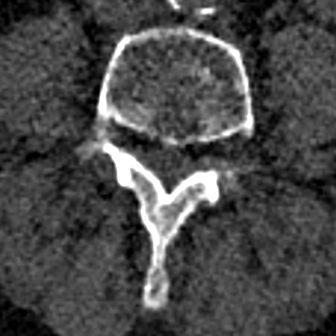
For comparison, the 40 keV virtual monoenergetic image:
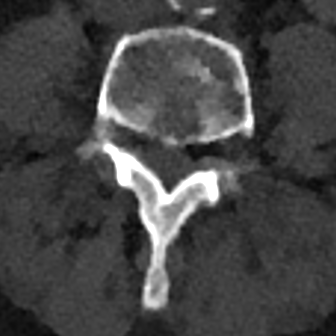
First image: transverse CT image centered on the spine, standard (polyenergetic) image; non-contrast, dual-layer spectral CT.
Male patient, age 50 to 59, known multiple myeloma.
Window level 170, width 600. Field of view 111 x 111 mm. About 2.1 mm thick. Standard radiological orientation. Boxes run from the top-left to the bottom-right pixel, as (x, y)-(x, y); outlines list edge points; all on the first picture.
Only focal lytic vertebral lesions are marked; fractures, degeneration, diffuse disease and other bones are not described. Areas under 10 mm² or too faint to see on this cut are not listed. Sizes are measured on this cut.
Lumbar spine.
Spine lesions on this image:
Focal osteolytic lesion, 13 mm, at (165, 110)-(200, 137). 19 mm focal osteolytic lesion, in 2 parts (size of the first), outline (199, 41) (204, 41) (200, 45) (201, 51) (205, 47) (217, 47) (228, 58) (227, 65) (232, 66) (231, 87) (216, 78) (209, 68) (192, 53) and (225, 91)-(241, 116).
Summary: two focal osteolytic lesions. Largest: 19 mm.